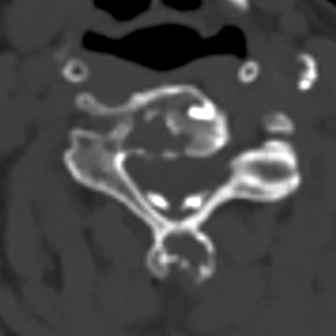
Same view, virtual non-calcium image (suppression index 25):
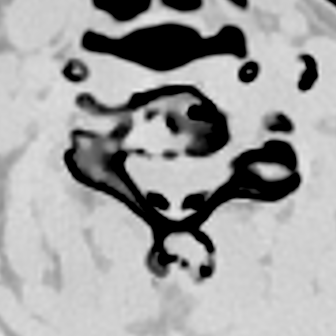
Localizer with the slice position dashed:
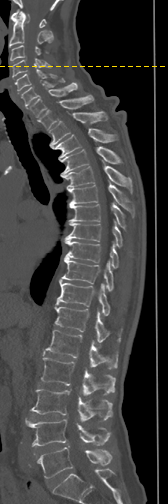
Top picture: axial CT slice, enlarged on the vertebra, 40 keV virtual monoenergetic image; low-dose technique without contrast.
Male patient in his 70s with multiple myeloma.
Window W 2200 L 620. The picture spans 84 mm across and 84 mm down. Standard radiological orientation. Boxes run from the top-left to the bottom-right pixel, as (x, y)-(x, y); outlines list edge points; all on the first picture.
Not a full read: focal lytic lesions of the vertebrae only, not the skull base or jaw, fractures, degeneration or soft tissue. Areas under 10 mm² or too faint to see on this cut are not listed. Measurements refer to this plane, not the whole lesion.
The slice cuts parts of C4 and C5.
C4 lies at (65, 85)-(298, 280).
Recorded lesions:
[{"label": "lytic lesion", "size": "1.6 x 1.3 cm", "location": "outline (162, 100) (173, 102) (162, 113) (166, 128) (175, 137) (184, 135) (188, 143) (183, 148) (166, 148) (160, 152) (126, 148) (123, 142) (133, 130) (134, 115) (141, 112) (147, 121) (151, 121) (159, 113) (154, 105)"}]